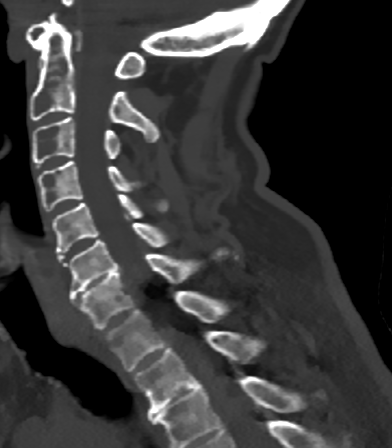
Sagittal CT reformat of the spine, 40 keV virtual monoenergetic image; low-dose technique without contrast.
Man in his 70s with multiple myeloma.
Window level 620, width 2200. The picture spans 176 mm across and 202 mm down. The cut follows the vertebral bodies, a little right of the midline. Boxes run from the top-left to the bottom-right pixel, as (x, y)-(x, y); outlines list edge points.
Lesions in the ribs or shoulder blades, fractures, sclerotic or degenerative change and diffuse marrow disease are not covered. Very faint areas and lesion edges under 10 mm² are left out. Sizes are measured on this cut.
Vertebrae in view: C1 to T4.
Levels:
C1: (26, 15)-(145, 78)
C2: (29, 22)-(158, 142)
C3: (31, 117)-(119, 163)
C4: (37, 162)-(134, 210)
C5: (52, 195)-(166, 259)
C6: (64, 223)-(164, 299)
C7: (79, 249)-(227, 328)
T1: (107, 290)-(225, 370)
T2: (135, 331)-(260, 417)
T3: (151, 377)-(304, 447)
T4: (200, 421)-(351, 447)
Lesions:
Lytic lesion, 16 x 8 mm, seen as 2 separate areas, of which the first was measured, outline (46, 82) (55, 83) (55, 85) (47, 89) (51, 103) (45, 110) (35, 113) (35, 99) and (48, 58)-(67, 75). Lytic lesion, 16 x 10 mm, at (37, 127)-(58, 157). 6 x 5 mm lytic lesion, seen as 2 separate areas, of which the first was measured, (43, 175)-(54, 187) and (46, 191)-(56, 203). Lytic lesion, 8 x 5 mm, at (107, 336)-(123, 347). 7 x 5 mm lytic lesion, at (147, 370)-(158, 383). 4 x 3 mm lytic lesion, at (157, 390)-(164, 397). 5 x 4 mm lytic lesion, at (172, 429)-(181, 438).
In all, seven lytic lesions on this image.